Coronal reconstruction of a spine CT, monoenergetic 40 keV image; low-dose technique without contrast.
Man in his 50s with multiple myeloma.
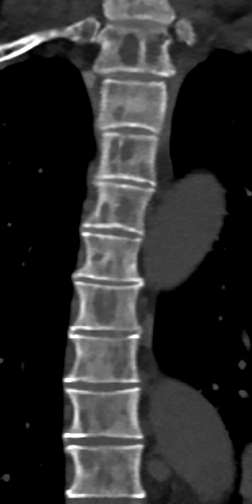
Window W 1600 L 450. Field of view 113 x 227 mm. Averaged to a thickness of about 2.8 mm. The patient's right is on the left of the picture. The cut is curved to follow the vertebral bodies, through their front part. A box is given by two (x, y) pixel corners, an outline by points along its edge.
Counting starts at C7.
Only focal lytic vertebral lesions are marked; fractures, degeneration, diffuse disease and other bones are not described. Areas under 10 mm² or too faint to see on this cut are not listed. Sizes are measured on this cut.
The image shows C7 to T9.
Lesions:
14 x 9 mm osteolytic lesion, in 2 parts (size of the first), (119, 34)-(138, 64) and (147, 34)-(164, 62).
5 x 3 mm osteolytic lesion, at (113, 108)-(122, 117).
10 x 6 mm osteolytic lesion, at (121, 139)-(133, 159).
18 x 9 mm osteolytic lesion, in 2 parts (size of the first), (114, 188)-(134, 226) and (99, 203)-(107, 222).
5 x 3 mm osteolytic lesion, at (92, 254)-(101, 260).
16 x 10 mm osteolytic lesion, at (92, 290)-(113, 324).
9 x 5 mm osteolytic lesion, at (114, 360)-(126, 377).
10 x 3 mm osteolytic lesion, at (80, 409)-(87, 431).
8 x 6 mm osteolytic lesion, at (82, 450)-(97, 467).